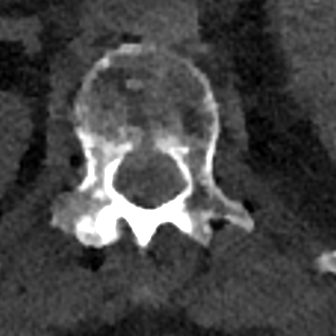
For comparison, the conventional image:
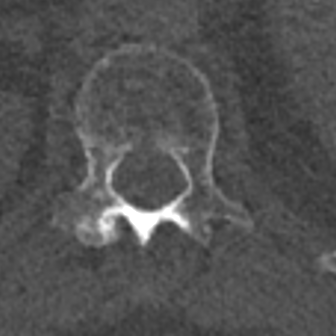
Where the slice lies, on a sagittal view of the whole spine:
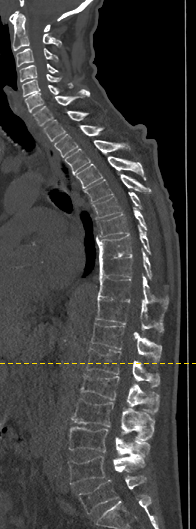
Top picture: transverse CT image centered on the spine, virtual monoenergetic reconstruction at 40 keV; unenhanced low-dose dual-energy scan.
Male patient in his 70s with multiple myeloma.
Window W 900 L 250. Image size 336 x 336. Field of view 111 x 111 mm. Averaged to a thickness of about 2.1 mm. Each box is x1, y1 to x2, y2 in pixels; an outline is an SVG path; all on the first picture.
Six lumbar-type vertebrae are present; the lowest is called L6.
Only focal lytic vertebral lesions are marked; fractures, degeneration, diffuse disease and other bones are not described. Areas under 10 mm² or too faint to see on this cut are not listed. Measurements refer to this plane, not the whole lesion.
This is L1.
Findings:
24 mm focal osteolytic lesion, outline M109 68H122L131 74L130 78L123 80L126 87L134 91L143 89V101L140 106L141 113L146 116L143 127L127 122L126 95L118 89L115 83L112 81L104 83L97 74L98 71Z. Focal osteolytic lesion, 12 mm, outline M184 106L191 107L201 117L202 137H199L196 132H187L183 125Z. Focal osteolytic lesion, 8 mm, outline M198 184L204 186L208 192L205 207H192L189 202Z.
Summary: three focal osteolytic lesions. The largest measures 24 mm.